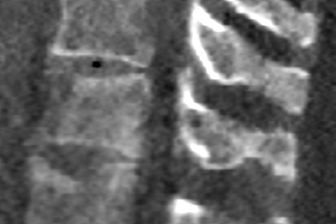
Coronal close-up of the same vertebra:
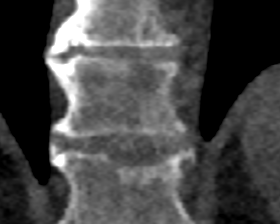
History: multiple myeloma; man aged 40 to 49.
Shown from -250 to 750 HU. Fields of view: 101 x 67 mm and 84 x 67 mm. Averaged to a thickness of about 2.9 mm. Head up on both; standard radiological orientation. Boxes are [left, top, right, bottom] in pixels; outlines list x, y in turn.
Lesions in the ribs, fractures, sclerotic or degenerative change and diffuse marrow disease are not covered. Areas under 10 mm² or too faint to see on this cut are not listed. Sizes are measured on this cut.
Sagittal and coronal CT close-ups of one vertebra, conventional image; low-dose, no contrast.
The pictures show the thoracic spine.
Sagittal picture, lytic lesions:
- 7 by 4 mm lytic lesion, at [66, 25, 82, 48].
- 9 by 6 mm lytic lesion, at [107, 31, 134, 54].
- Partly shown lytic lesion, outline [148, 0, 160, 0, 152, 36, 140, 33, 148, 28, 145, 23].
- 6 by 4 mm lytic lesion, at [44, 117, 59, 136].
- 11 by 9 mm lytic lesion, at [46, 73, 75, 102]; mean about 60 HU.
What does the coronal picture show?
18 by 6 mm lytic lesion, at [80, 106, 139, 127]; mean about 90 HU.
8 by 5 mm lytic lesion, at [82, 70, 107, 85].
12 by 9 mm lytic lesion, at [127, 64, 165, 93]; mean about 70 HU.
4 by 3 mm lytic lesion, at [180, 158, 193, 169].
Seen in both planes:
Sagittal [44, 117, 59, 136] matches coronal [80, 106, 139, 127]; AP 5 mm, transverse 18 mm, craniocaudal 6 mm.
Sagittal [46, 73, 75, 102] matches coronal [127, 64, 165, 93]; AP 9 mm, transverse 12 mm, craniocaudal 9 mm.